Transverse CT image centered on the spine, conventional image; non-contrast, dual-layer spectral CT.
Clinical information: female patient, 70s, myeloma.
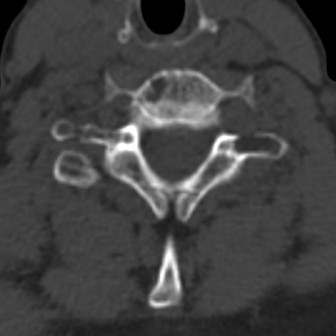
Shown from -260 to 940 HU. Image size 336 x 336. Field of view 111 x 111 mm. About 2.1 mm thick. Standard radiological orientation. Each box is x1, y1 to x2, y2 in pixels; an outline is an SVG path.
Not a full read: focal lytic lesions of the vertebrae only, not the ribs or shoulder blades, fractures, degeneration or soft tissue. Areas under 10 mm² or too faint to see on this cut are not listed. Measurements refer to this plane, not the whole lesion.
Cervical and thoracic spine.
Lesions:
9 mm lytic lesion, at x1=146 y1=78 x2=166 y2=100.
In all, one lytic lesion on this image.